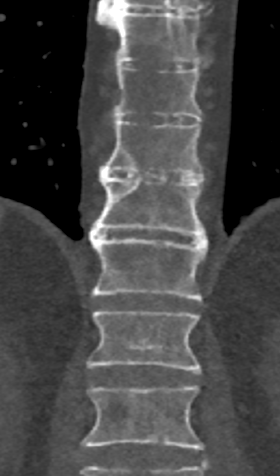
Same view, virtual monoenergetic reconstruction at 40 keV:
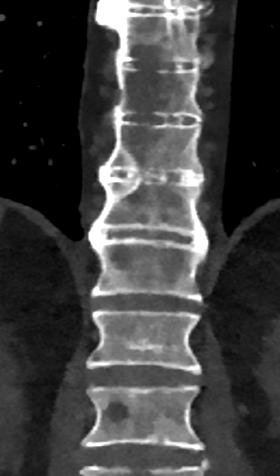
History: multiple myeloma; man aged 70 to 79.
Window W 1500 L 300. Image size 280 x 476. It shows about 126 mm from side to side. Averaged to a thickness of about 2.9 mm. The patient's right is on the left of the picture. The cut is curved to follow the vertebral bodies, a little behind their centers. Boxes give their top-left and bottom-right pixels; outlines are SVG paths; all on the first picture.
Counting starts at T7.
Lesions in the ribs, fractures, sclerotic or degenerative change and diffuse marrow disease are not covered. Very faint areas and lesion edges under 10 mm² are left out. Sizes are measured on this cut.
First image: spine CT, coronal reformat, standard (polyenergetic) image; low-dose, no contrast.
The image shows T7 to L3.
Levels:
T7: x1=113 y1=0 x2=202 y2=10; T8: x1=112 y1=11 x2=200 y2=63; T9: x1=115 y1=64 x2=202 y2=119; T10: x1=99 y1=121 x2=203 y2=179; T11: x1=91 y1=175 x2=205 y2=239; T12: x1=90 y1=235 x2=207 y2=300; L1: x1=86 y1=311 x2=200 y2=373; L2: x1=82 y1=387 x2=204 y2=449; L3: x1=80 y1=464 x2=207 y2=475
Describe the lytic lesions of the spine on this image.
[{"label": "focal lytic lesion", "size": "1.4 x 0.8 cm", "location": "in 2 parts (size of the first), x1=130 y1=44 x2=160 y2=61 and x1=146 y1=18 x2=155 y2=31"},
{"label": "focal lytic lesion", "size": "0.6 x 0.4 cm", "location": "x1=184 y1=20 x2=192 y2=31"},
{"label": "focal lytic lesion", "size": "2.7 x 2.0 cm", "location": "outline M141 69H154L164 78L172 75V78L181 81V91L170 88L165 94L159 96L168 99L167 107L152 113H142L128 108L125 79L128 73H135Z"},
{"label": "focal lytic lesion", "size": "1.8 x 1.4 cm", "location": "x1=125 y1=126 x2=159 y2=166"},
{"label": "focal lytic lesion", "size": "0.9 x 0.5 cm", "location": "x1=126 y1=193 x2=146 y2=203"},
{"label": "focal lytic lesion", "size": "1.3 x 1.0 cm", "location": "x1=110 y1=245 x2=135 y2=268"},
{"label": "focal lytic lesion", "size": "1.2 x 0.9 cm", "location": "x1=102 y1=402 x2=127 y2=423"}]